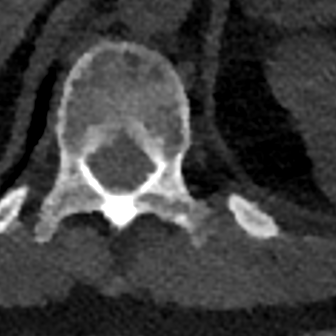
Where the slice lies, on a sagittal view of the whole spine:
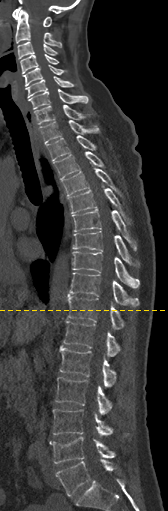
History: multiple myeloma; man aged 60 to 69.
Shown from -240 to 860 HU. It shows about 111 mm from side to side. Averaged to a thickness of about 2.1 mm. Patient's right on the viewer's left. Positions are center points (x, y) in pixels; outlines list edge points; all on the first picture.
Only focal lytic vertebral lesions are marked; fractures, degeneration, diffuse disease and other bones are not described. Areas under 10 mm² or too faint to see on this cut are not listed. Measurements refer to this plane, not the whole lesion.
Top picture: axial CT of the spine, zoomed in, virtual monoenergetic reconstruction at 40 keV; unenhanced low-dose dual-energy scan.
The slice passes through T11.
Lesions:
7 x 5 mm focal lytic lesion, at center (132, 58).
5 x 4 mm focal lytic lesion, at center (156, 74).